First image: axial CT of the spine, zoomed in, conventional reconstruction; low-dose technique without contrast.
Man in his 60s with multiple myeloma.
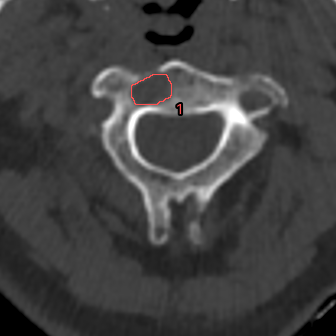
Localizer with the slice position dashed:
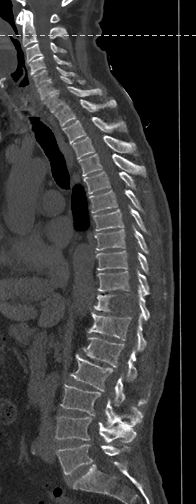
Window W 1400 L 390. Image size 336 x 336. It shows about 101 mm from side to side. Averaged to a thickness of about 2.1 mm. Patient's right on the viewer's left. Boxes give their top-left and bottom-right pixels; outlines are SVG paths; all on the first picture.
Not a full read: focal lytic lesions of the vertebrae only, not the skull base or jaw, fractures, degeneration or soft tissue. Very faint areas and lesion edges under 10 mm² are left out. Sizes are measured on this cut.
This is C2.
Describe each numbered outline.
1. 12 by 8 mm lytic lesion, at x1=132 y1=75 x2=170 y2=103.